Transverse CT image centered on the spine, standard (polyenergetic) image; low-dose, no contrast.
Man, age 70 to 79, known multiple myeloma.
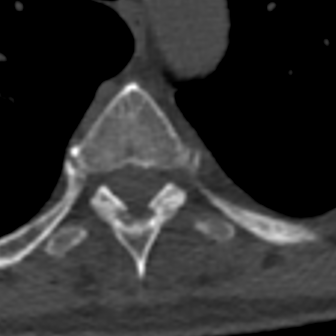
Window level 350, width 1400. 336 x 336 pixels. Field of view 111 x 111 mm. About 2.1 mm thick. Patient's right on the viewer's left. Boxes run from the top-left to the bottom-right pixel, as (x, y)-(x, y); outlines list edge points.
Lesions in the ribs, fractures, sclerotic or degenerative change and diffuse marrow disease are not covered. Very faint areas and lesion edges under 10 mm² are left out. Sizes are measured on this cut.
Region: thoracic spine.
Levels in the slice: T4 and T5.
Recorded lesions:
No lytic lesion is recorded on this cut.